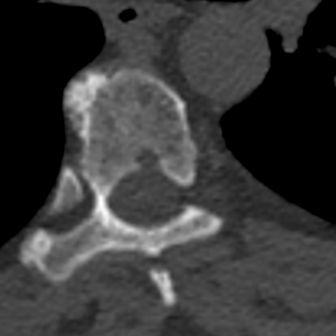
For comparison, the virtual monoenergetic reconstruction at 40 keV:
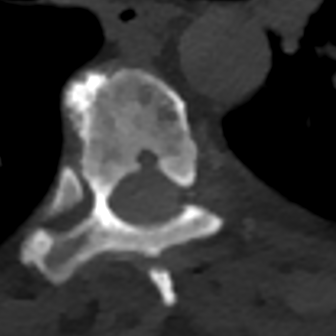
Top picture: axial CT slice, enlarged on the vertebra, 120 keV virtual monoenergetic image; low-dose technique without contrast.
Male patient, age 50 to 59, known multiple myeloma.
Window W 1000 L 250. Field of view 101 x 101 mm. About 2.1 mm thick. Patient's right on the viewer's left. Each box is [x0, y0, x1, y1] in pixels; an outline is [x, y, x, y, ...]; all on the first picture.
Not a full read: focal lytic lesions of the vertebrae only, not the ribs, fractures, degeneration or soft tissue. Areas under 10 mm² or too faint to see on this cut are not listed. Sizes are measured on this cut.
Thoracic spine.
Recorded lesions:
| Finding | Size | Location |
|---|---|---|
| focal osteolytic lesion | 0.6 x 0.4 cm | [138, 85, 150, 103] |
| focal osteolytic lesion | 0.6 x 0.4 cm | [138, 150, 156, 165] |
| focal osteolytic lesion | 0.6 x 0.4 cm | [158, 106, 176, 120] |